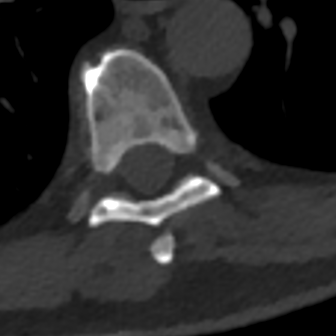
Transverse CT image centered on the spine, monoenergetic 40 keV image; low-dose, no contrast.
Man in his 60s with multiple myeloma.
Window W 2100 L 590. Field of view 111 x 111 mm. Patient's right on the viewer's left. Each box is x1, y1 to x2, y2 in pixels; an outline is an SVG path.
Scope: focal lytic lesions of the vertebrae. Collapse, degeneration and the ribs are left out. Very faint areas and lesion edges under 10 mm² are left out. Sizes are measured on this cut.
The slice lies in the thoracic spine.
Vertebra: x1=83 y1=50 x2=218 y2=223.
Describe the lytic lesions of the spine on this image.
No lytic lesion is recorded on this cut.